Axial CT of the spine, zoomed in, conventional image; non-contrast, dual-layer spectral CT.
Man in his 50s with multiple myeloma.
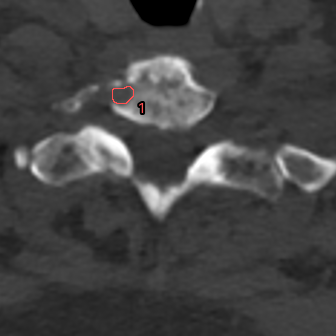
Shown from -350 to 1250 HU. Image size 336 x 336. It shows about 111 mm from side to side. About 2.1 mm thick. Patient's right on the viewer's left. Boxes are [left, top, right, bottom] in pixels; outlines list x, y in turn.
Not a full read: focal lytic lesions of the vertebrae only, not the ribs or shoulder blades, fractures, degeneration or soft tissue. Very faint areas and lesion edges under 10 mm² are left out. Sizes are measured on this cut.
The slice lies in the cervical and thoracic spine.
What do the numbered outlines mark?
1. Lytic lesion, 7 mm, at [113, 87, 132, 102].